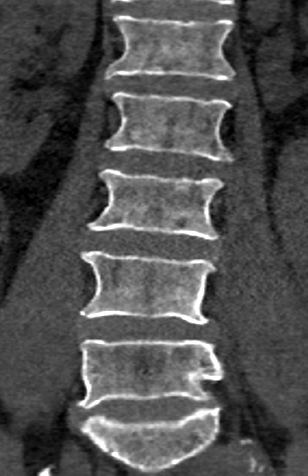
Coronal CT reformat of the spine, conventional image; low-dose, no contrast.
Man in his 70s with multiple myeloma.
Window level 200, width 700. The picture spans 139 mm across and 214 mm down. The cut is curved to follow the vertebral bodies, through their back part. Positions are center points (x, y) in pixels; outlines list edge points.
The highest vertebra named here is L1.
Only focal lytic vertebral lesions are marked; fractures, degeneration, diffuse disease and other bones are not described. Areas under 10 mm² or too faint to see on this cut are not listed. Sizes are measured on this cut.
The image shows L1 to L5.
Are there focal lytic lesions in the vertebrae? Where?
No lytic lesion was outlined on this cut.